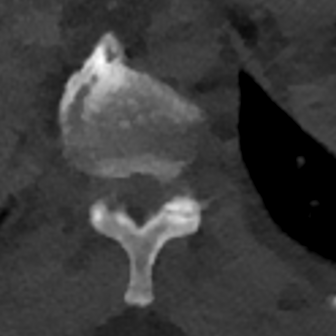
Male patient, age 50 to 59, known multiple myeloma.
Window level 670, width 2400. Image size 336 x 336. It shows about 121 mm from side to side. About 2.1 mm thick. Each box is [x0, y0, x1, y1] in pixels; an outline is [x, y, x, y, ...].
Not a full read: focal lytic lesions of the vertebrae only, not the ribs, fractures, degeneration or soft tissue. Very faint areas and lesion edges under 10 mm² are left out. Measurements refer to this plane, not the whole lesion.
Transverse CT image centered on the spine, monoenergetic 40 keV image; unenhanced low-dose dual-energy scan.
Thoracic spine.
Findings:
No lytic lesion is recorded on this cut.